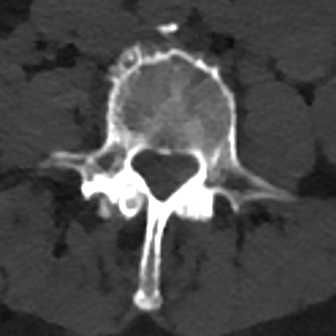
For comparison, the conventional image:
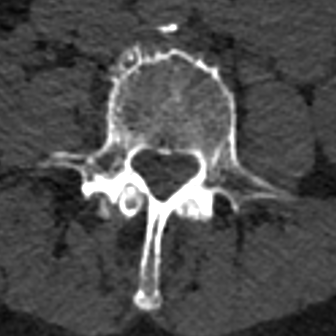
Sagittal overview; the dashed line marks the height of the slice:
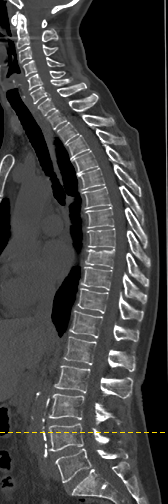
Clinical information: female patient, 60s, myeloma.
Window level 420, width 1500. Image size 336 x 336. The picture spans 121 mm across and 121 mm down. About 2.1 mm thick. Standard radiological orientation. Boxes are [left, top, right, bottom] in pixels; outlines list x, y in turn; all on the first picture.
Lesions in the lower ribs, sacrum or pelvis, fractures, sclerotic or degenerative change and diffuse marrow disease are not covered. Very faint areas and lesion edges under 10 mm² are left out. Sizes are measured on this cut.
First image: spine CT, axial close-up, monoenergetic 40 keV image; low-dose, no contrast.
The slice cuts parts of L3 and L4.
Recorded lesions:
7 mm focal lytic lesion, at [190, 70, 205, 86].
Total: one focal lytic lesion.